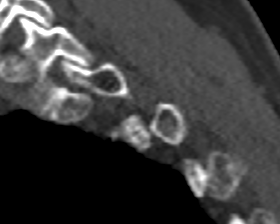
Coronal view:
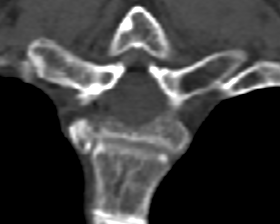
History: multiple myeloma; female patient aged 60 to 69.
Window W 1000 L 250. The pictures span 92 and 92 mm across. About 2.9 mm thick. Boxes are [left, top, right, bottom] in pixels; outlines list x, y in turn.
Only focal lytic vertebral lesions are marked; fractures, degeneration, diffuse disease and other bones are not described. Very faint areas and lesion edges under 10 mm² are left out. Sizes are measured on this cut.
Spine CT, one level in sagittal and coronal reformats, conventional reconstruction; unenhanced low-dose dual-energy scan.
Region: cervical and thoracic spine.
Centered on T2. Neighbors in view: C7, T1, T3 and T4.
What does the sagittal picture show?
- 8 by 6 mm focal lytic lesion, at [94, 72, 116, 90].
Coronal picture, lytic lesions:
- 12 by 6 mm focal lytic lesion, at [182, 67, 216, 91]; about -80 HU inside.
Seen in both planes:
The lesion at [94, 72, 116, 90] (sagittal) is the one at [182, 67, 216, 91] (coronal).